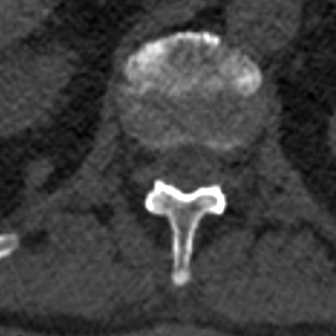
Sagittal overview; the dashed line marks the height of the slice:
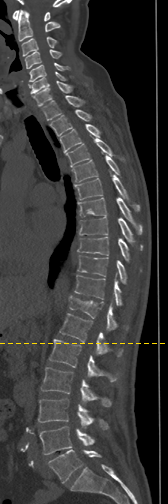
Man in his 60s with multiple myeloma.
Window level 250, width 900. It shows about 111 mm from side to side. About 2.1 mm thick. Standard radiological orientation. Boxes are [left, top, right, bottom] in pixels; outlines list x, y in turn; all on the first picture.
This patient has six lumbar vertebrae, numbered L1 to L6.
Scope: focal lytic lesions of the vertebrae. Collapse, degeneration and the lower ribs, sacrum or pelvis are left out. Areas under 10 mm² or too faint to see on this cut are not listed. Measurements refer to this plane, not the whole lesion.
First image: transverse CT image centered on the spine, standard (polyenergetic) image; low-dose technique without contrast.
Levels in the slice: L1 and L2.
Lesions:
No lytic lesion is recorded on this cut.